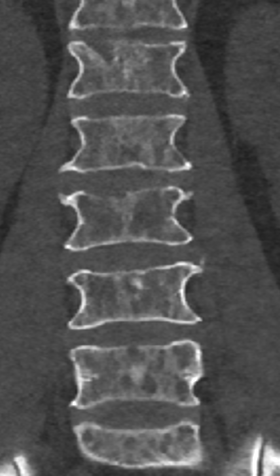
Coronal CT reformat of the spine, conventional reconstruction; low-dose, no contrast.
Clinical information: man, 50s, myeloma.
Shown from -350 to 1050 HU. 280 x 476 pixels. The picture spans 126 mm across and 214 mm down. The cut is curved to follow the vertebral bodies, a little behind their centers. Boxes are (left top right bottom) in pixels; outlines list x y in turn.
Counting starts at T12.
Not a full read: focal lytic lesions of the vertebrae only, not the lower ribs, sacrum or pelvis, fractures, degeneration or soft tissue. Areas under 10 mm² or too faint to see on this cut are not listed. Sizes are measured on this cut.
Vertebrae in view: T12 to L5.
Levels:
T12: (69 0 186 29)
L1: (67 40 188 98)
L2: (61 113 191 172)
L3: (59 187 191 250)
L4: (67 262 203 328)
L5: (69 340 203 408)
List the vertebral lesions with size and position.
Partly visible focal osteolytic lesion, at (78 0 103 24). 10 mm focal osteolytic lesion, seen as 2 separate areas, of which the first was measured, (85 70 102 88) and (75 82 83 92). Focal osteolytic lesion, 17 mm, at (147 47 177 80). 21 mm focal osteolytic lesion, seen as 4 separate areas, of which the first was measured, (78 122 104 166), (155 143 167 165), (156 124 165 132) and (173 154 182 163). Focal osteolytic lesion, 8 mm, at (123 146 138 159). Focal osteolytic lesion, 28 mm, seen as 2 separate areas, of which the first was measured, outline (149 192 157 192 161 197 166 192 176 192 178 196 172 201 169 214 165 217 165 222 161 227 161 235 148 235 145 230 131 233 130 224 134 219 135 206) and (80 196 121 238). 5 mm focal osteolytic lesion, at (174 233 184 239). Focal osteolytic lesion, 15 mm, seen as 5 separate areas, of which the first was measured, (88 277 114 304), outline (144 276 152 276 165 294 152 292 150 294 152 300 142 301 141 296 149 288 143 279), (124 280 136 293), (171 268 179 281) and (173 305 180 317). 10 mm focal osteolytic lesion, seen as 6 separate areas, of which the first was measured, (173 346 188 366), (141 376 155 392), (175 379 186 400), (130 353 144 360), (120 375 131 384) and (147 366 161 371).
In all, nine focal osteolytic lesions on this image.